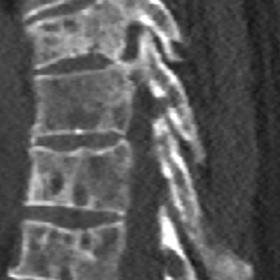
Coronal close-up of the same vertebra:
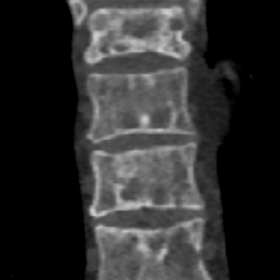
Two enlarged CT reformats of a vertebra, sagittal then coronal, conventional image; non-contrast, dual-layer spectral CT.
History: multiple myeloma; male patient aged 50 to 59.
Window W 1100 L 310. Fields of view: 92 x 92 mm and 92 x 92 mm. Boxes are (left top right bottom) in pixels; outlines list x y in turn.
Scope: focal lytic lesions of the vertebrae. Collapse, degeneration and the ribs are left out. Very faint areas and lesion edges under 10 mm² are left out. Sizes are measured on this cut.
Region: thoracic spine.
The pictures are centered on T7. Neighbors in view: T5, T6, T8 and T9.
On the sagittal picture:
11 x 7 mm osteolytic lesion, outline (74 106 81 107 86 113 96 114 99 118 98 123 92 128 74 126 67 120 67 115).
7 x 4 mm osteolytic lesion, at (114 108 125 127).
7 x 3 mm osteolytic lesion, at (50 173 60 193).
7 x 5 mm osteolytic lesion, at (73 184 87 205).
8 x 6 mm osteolytic lesion, outline (91 157 107 159 104 172 99 178 94 177 89 170 91 165 88 160).
11 x 5 mm osteolytic lesion, in 3 parts (size of the first), outline (113 228 116 229 116 241 113 248 103 256 96 255 94 249 102 242 103 234), (34 259 48 276) and (60 264 69 279).
9 x 6 mm osteolytic lesion, outline (168 252 172 252 181 261 181 275 177 278 173 277 167 267 162 264 162 256).
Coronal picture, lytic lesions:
- 10 x 6 mm osteolytic lesion, outline (128 20 151 20 154 24 149 34 136 37 125 29).
- 6 x 4 mm osteolytic lesion, at (170 16 184 29).
- 6 x 5 mm osteolytic lesion, at (121 114 136 128).
- 8 x 6 mm osteolytic lesion, at (151 109 169 128).
- 6 x 4 mm osteolytic lesion, at (102 191 114 207).
- 8 x 5 mm osteolytic lesion, in 2 parts (size of the first), (122 179 142 199) and (152 185 166 204).
- 6 x 4 mm osteolytic lesion, at (175 162 187 181).
- Partly shown osteolytic lesion, in 2 parts, outline (179 229 186 231 185 240 198 255 198 260 192 268 192 279 185 279 182 276 182 268 178 263 170 265 164 263 170 248 170 237) and (150 235 165 249).
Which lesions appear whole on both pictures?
The lesion at (67 106 99 128) (sagittal) is the one at (151 109 169 128) (coronal): 11 mm front to back, 6 mm side to side, 7 mm tall.